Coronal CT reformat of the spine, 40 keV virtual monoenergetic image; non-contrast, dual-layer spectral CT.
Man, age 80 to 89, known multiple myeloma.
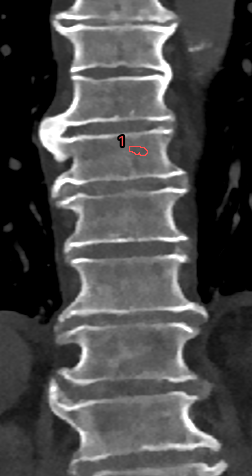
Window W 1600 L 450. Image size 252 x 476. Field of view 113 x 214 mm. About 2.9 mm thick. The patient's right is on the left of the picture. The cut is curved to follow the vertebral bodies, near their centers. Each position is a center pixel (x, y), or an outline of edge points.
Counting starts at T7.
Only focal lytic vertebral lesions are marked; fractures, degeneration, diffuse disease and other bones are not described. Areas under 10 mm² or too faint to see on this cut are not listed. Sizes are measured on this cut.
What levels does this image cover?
The image shows T7 to L3.
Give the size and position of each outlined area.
1. 8 by 3 mm lytic lesion, at center (138, 150).